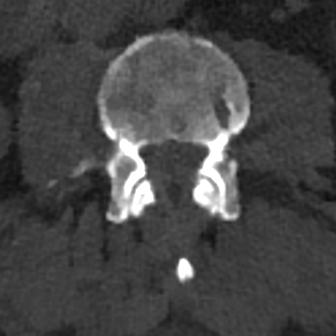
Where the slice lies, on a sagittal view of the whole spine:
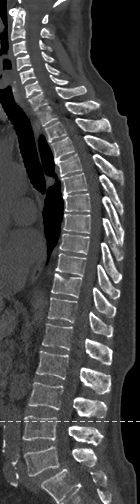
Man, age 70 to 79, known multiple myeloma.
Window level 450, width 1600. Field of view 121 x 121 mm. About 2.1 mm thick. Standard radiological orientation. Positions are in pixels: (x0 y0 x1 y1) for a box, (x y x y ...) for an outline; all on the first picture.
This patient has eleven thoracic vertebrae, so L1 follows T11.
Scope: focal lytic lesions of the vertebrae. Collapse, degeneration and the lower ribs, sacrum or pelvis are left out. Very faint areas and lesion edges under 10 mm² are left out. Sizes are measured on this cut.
First image: axial CT of the spine, zoomed in, monoenergetic 40 keV image; low-dose technique without contrast.
The slice cuts parts of L3 and L4.
Recorded lesions:
16 x 6 mm focal lytic lesion, at (215 85 230 127).
In all, one focal lytic lesion on this image.